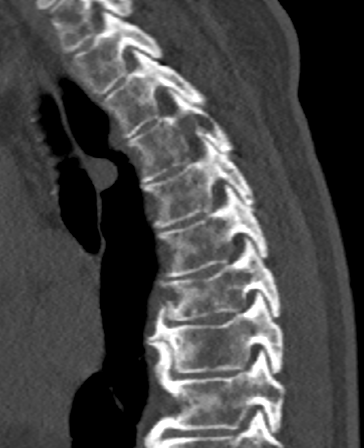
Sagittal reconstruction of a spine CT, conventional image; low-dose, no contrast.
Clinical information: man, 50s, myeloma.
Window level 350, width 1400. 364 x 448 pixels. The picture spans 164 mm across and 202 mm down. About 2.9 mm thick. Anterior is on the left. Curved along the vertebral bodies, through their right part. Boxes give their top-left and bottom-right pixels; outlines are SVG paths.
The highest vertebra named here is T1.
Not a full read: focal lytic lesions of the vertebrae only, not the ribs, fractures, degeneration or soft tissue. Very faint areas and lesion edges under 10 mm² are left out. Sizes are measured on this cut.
Vertebrae in view: T1 to T10.
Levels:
T1: x1=50 y1=0 x2=131 y2=51; T2: x1=73 y1=12 x2=162 y2=93; T3: x1=103 y1=51 x2=201 y2=137; T4: x1=130 y1=90 x2=230 y2=181; T5: x1=145 y1=141 x2=254 y2=226; T6: x1=160 y1=186 x2=266 y2=276; T7: x1=162 y1=240 x2=279 y2=320; T8: x1=150 y1=294 x2=281 y2=372; T9: x1=149 y1=351 x2=283 y2=436; T10: x1=145 y1=411 x2=283 y2=447
Spine lesions on this image:
Osteolytic lesion, 10 x 6 mm, at x1=60 y1=10 x2=80 y2=23. 5 x 4 mm osteolytic lesion, at x1=79 y1=26 x2=89 y2=35. Osteolytic lesion, 19 x 12 mm, outline M106 42L113 43L110 50V56L97 57L95 59V64L99 69L98 73L106 76L105 81L99 82L93 77L96 71L90 69L83 58L93 49L101 50Z. Osteolytic lesion, 14 x 9 mm, at x1=119 y1=98 x2=144 y2=127. 7 x 4 mm osteolytic lesion, at x1=157 y1=158 x2=171 y2=167. 9 x 4 mm osteolytic lesion, at x1=196 y1=116 x2=211 y2=129. 12 x 5 mm osteolytic lesion, seen as 2 separate areas, of which the first was measured, x1=162 y1=181 x2=188 y2=191 and x1=170 y1=200 x2=190 y2=215. 20 x 15 mm osteolytic lesion, outline M194 234H200L203 237H206L214 253L224 246L226 248V256L215 257L211 260H205L192 268L188 267L183 256L187 253L198 254L200 252L196 246L189 242V239Z. 9 x 6 mm osteolytic lesion, at x1=206 y1=220 x2=225 y2=232. 6 x 3 mm osteolytic lesion, at x1=192 y1=281 x2=205 y2=288. 7 x 4 mm osteolytic lesion, seen as 2 separate areas, of which the first was measured, x1=198 y1=303 x2=211 y2=312 and x1=229 y1=292 x2=242 y2=308. Osteolytic lesion, 13 x 5 mm, at x1=223 y1=274 x2=250 y2=284. 21 x 17 mm osteolytic lesion, at x1=188 y1=329 x2=228 y2=367. 12 x 8 mm osteolytic lesion, seen as 3 separate areas, of which the first was measured, x1=215 y1=407 x2=240 y2=424, x1=194 y1=387 x2=209 y2=394 and x1=198 y1=412 x2=207 y2=422. Partly visible osteolytic lesion, at x1=193 y1=441 x2=211 y2=447.
Summary: 15 osteolytic lesions.